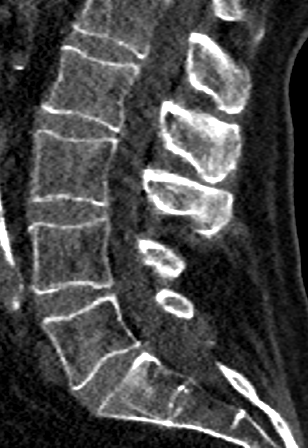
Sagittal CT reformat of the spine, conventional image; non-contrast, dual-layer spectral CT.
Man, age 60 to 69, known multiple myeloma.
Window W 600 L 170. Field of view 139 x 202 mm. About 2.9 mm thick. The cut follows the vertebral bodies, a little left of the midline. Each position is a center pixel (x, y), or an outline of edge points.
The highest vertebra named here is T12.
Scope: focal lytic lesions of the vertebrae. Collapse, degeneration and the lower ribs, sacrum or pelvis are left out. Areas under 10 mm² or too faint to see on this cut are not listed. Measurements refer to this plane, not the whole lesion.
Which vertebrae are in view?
Levels shown: T12 to L5.
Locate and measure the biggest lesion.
- Lytic lesion, partly visible, outline (111, 0) (162, 0) (166, 10) (153, 27) (151, 39) (140, 42) (137, 37) (128, 33) (122, 36) (117, 34) (111, 36) (113, 7); mean about 50 HU.